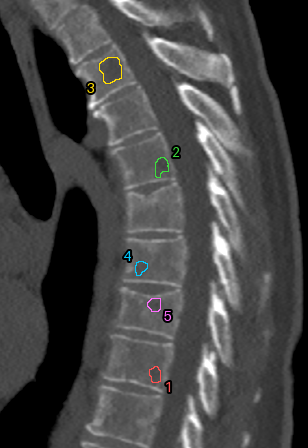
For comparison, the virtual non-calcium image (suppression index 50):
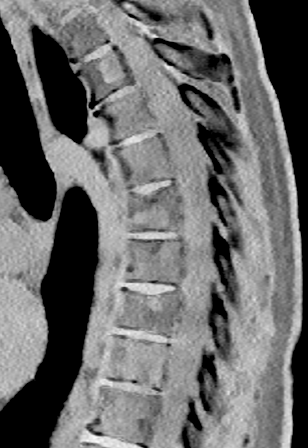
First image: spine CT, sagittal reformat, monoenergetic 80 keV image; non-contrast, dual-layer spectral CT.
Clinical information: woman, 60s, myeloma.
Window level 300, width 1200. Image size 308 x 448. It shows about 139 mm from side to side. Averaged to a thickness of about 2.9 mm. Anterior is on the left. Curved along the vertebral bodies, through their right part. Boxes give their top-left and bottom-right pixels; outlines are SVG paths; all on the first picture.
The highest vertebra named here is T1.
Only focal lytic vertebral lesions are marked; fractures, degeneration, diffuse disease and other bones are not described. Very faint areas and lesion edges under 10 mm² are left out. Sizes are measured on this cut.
Levels shown: T1 to T10.
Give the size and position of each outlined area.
1. Lytic lesion, 7 mm, at x1=150 y1=367 x2=159 y2=381.
2. Lytic lesion, 9 mm, at x1=156 y1=158 x2=167 y2=176.
3. Lytic lesion, 12 mm, at x1=100 y1=58 x2=120 y2=82.
4. Lytic lesion, 6 mm, at x1=136 y1=262 x2=146 y2=274.
5. Lytic lesion, 6 mm, at x1=148 y1=299 x2=159 y2=310.